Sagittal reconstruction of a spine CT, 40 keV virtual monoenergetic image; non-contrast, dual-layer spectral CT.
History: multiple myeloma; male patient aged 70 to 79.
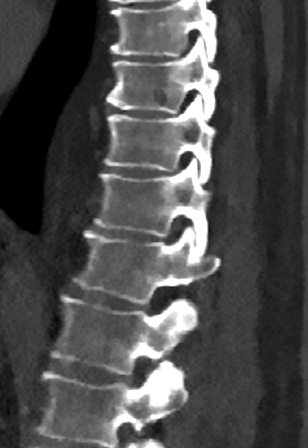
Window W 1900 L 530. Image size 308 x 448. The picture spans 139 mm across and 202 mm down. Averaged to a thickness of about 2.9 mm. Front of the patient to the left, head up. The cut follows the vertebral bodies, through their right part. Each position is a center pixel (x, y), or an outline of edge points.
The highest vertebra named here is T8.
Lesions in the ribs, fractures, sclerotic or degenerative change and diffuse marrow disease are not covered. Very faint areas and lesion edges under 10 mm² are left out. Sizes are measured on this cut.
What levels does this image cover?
Levels shown: T8 to L2.
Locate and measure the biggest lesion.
- 8 x 5 mm lytic lesion, at center (160, 97).